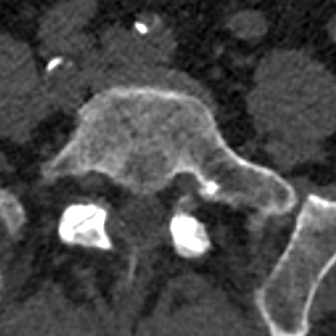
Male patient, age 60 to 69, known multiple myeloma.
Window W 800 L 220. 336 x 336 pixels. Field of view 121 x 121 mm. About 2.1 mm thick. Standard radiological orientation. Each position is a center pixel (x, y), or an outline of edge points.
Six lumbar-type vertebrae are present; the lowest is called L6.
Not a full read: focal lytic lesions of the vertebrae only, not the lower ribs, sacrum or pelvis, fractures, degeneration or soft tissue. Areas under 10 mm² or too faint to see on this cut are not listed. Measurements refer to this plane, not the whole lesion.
Axial CT slice, enlarged on the vertebra, standard (polyenergetic) image; unenhanced low-dose dual-energy scan.
Region: lumbar spine.
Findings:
No lytic lesion was outlined on this cut.